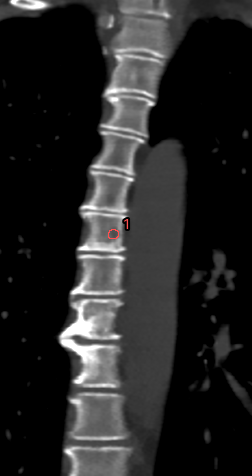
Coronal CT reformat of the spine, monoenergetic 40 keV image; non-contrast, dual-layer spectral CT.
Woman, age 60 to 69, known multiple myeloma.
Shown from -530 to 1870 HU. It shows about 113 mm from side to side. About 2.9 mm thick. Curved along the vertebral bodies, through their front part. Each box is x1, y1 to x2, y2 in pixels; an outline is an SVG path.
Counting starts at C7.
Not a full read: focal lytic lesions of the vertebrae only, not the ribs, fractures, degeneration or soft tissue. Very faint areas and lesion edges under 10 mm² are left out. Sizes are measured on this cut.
The image shows C7 to T11.
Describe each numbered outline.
1. 0.4 x 0.3 cm focal lytic lesion, at x1=109 y1=230 x2=117 y2=237.